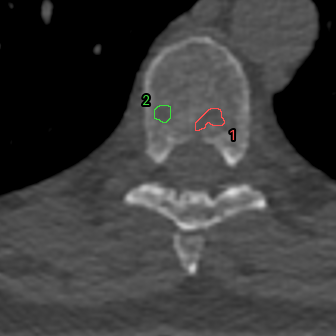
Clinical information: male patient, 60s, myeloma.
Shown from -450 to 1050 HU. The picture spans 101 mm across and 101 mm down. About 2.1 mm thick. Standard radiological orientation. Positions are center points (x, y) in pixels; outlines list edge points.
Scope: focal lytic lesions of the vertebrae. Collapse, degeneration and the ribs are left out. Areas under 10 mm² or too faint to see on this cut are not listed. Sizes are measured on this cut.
Axial CT of the spine, zoomed in, standard (polyenergetic) image; unenhanced low-dose dual-energy scan.
Region: thoracic spine.
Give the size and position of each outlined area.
1. Lytic lesion, 9 x 5 mm, at center (209, 119).
2. Lytic lesion, 5 x 4 mm, at center (162, 113).